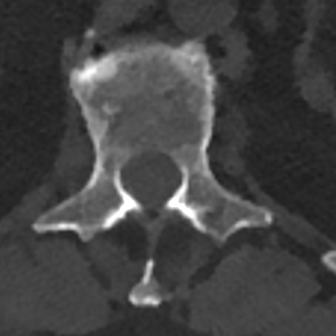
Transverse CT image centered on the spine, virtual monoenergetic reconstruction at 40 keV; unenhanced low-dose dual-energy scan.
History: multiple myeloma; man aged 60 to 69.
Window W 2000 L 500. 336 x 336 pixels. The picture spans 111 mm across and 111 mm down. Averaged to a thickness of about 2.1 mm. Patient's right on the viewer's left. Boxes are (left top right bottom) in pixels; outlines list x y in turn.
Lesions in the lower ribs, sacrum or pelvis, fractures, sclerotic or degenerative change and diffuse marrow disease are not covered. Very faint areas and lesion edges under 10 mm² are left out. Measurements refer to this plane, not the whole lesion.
Thoracic and lumbar spine.
Levels in the slice: T12 and L1.
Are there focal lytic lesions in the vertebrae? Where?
34 mm lytic lesion, seen as 3 separate areas, of which the first was measured, outline (183 81 190 89 190 95 184 99 187 109 196 113 199 122 199 139 195 143 175 146 168 154 159 142 160 151 148 155 139 145 130 146 127 142 121 146 111 138 108 122 100 116 104 113 112 122 116 119 120 107 115 100 127 99 147 86 157 94 171 91 176 100), (144 61 157 84) and (91 94 110 107).
In all, one lytic lesion on this image.